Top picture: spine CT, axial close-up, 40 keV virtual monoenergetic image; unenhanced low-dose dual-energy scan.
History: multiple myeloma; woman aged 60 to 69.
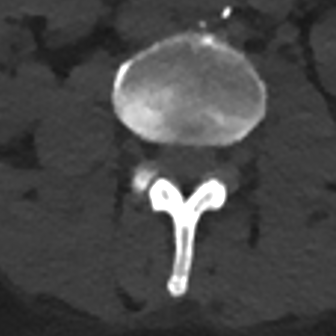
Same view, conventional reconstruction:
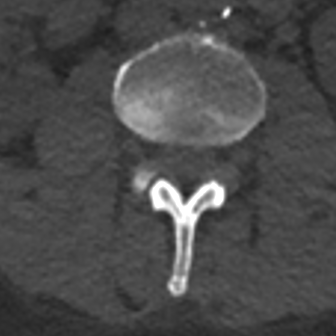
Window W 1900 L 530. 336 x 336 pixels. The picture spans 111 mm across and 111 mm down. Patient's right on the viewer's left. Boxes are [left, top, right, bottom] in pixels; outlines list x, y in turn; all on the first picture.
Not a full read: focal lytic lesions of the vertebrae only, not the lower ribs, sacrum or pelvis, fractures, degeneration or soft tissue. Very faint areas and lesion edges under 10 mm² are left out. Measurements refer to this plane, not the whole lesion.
The slice lies in the lumbar spine.
Findings:
No lytic lesion was outlined on this cut.